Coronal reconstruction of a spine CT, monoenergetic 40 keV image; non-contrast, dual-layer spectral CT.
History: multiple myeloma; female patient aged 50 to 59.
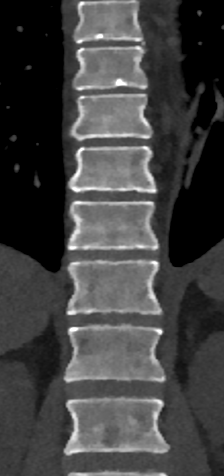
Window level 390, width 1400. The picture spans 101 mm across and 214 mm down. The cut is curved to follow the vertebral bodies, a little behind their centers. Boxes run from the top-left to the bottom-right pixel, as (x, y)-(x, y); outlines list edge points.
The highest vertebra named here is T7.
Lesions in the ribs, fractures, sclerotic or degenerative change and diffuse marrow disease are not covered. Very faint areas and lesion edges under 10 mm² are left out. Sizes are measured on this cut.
Vertebrae in view: T7 to L3.
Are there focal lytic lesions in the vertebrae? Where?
- 9 x 6 mm osteolytic lesion, at (104, 427)-(117, 445).